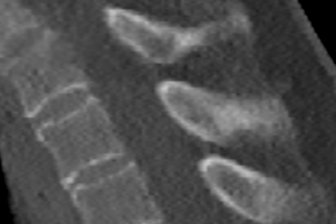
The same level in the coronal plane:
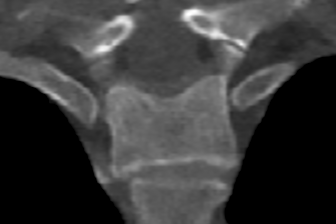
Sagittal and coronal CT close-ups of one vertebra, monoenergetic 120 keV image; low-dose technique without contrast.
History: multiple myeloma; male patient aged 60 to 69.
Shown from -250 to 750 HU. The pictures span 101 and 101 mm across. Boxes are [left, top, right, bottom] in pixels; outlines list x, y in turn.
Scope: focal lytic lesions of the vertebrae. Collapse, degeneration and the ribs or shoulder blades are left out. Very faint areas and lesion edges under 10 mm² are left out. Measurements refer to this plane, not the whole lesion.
Cervical and thoracic spine.
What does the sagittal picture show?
No lytic lesion is recorded on this cut.
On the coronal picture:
No focal lytic lesion is marked on this image.